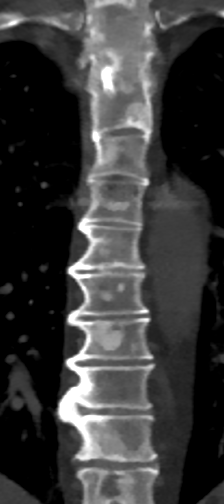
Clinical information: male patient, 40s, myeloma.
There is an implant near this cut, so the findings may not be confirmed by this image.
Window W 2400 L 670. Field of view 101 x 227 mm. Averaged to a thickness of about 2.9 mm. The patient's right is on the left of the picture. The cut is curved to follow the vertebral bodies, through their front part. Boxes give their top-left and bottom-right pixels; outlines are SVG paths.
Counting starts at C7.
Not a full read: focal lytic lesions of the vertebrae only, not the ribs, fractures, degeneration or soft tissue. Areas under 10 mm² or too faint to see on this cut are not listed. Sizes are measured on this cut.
Spine CT, coronal reformat, 40 keV virtual monoenergetic image; low-dose technique without contrast.
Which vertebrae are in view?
The image shows C7 to T11.
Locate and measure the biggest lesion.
- Focal osteolytic lesion, 11 mm, at x1=101 y1=475 x2=120 y2=495.